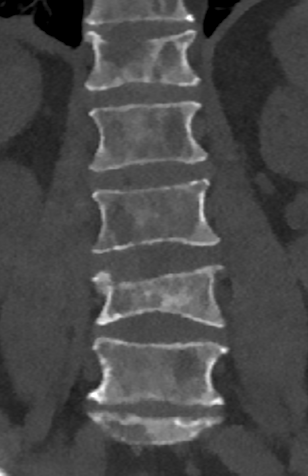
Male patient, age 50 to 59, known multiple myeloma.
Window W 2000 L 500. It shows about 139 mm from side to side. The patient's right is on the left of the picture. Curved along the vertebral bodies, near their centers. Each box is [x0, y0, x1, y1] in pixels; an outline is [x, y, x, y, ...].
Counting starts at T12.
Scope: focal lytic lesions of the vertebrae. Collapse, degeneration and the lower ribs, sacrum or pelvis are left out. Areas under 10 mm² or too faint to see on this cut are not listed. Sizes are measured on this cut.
Coronal reconstruction of a spine CT, virtual monoenergetic reconstruction at 40 keV; non-contrast, dual-layer spectral CT.
Vertebrae in view: T12 to L5.
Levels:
T12: [84, 0, 192, 24]
L1: [84, 31, 199, 89]
L2: [89, 102, 206, 171]
L3: [92, 179, 219, 252]
L4: [93, 266, 225, 327]
L5: [89, 337, 227, 405]
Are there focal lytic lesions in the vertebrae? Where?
Partly visible osteolytic lesion, seen as 2 separate areas, [166, 0, 176, 13] and [152, 0, 159, 12]. Osteolytic lesion, 24 mm, seen as 2 separate areas, of which the first was measured, [101, 42, 153, 66] and [158, 42, 176, 69]. Osteolytic lesion, 12 mm, at [105, 120, 122, 143]. 24 mm osteolytic lesion, at [167, 107, 191, 156]. 25 mm osteolytic lesion, at [105, 195, 143, 247]. 16 mm osteolytic lesion, at [184, 202, 198, 234]. 12 mm osteolytic lesion, at [111, 290, 130, 311]. 16 mm osteolytic lesion, at [171, 350, 204, 382].
In all, eight osteolytic lesions on this image.